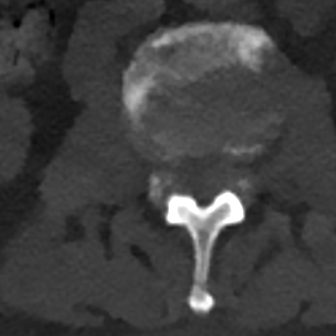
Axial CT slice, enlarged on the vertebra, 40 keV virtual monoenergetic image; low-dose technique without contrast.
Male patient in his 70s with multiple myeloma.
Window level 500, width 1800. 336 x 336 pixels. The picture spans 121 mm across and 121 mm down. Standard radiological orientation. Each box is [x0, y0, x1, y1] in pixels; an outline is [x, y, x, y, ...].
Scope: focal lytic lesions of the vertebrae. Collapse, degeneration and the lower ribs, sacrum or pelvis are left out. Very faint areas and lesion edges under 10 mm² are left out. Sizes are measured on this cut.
The slice lies in the lumbar spine.
Spine lesions on this image:
No lytic lesion was outlined on this cut.